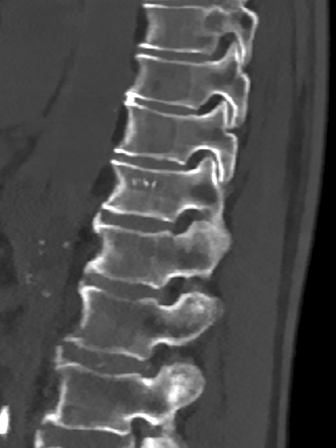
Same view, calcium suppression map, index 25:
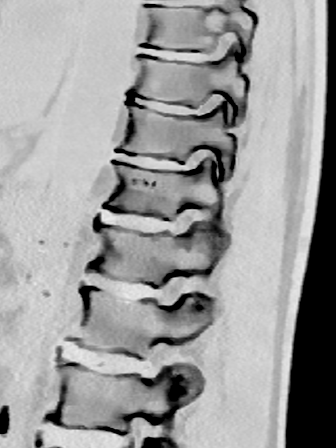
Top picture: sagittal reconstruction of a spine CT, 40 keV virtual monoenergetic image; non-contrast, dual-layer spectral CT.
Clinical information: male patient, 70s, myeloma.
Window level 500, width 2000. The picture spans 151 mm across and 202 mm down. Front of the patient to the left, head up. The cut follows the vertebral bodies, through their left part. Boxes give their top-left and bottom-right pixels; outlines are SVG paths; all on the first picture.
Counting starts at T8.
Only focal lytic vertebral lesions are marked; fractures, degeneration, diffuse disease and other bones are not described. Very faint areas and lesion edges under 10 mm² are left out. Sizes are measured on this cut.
The image shows T8 to L3.
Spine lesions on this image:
6 mm focal osteolytic lesion, at x1=208 y1=16 x2=218 y2=26. Focal osteolytic lesion, 11 mm, at x1=191 y1=185 x2=214 y2=201. 9 mm focal osteolytic lesion, at x1=179 y1=254 x2=197 y2=265. Focal osteolytic lesion, 10 mm, at x1=143 y1=317 x2=163 y2=333.
Total: four focal osteolytic lesions.